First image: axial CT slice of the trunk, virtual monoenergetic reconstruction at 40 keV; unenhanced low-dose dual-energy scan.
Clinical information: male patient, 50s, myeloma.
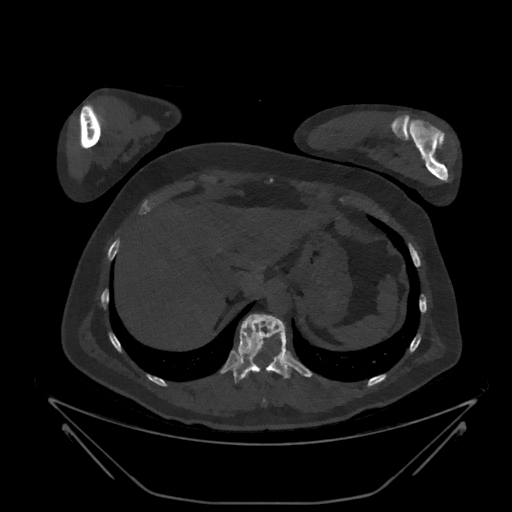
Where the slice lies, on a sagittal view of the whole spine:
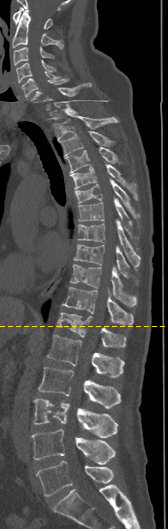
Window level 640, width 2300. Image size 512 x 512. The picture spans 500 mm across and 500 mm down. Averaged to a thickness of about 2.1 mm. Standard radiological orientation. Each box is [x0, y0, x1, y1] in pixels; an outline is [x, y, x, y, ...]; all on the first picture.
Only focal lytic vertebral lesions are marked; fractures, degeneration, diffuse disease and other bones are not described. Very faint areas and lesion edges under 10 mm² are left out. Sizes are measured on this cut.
The slice passes through T12.
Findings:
1.6 x 0.8 cm focal osteolytic lesion, at [242, 353, 249, 368].
1.0 x 0.8 cm focal osteolytic lesion, at [243, 327, 252, 336].
0.8 x 0.6 cm focal osteolytic lesion, in 2 parts (size of the first), [261, 326, 268, 332] and [255, 324, 258, 331].
2.4 x 2.0 cm focal osteolytic lesion, outline [276, 333, 279, 334, 278, 337, 281, 341, 280, 351, 278, 354, 274, 355, 270, 352, 263, 351, 261, 349, 264, 343, 263, 338, 269, 338].